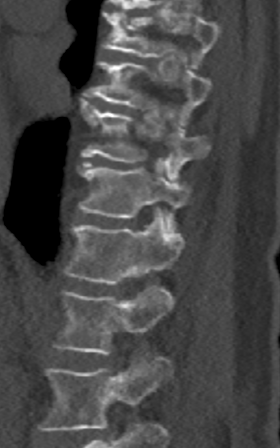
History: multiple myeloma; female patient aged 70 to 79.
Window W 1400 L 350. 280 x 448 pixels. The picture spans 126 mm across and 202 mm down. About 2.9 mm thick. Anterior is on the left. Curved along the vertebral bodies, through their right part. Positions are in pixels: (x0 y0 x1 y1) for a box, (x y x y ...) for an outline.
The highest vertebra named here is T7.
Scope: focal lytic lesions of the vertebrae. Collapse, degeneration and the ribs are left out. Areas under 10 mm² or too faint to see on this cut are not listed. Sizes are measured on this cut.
Sagittal reconstruction of a spine CT, conventional reconstruction; low-dose, no contrast.
The image shows T7 to L3.
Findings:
Osteolytic lesion, 6 by 2 mm, at (127 44 139 49). 14 by 9 mm osteolytic lesion, at (68 389 98 408). Osteolytic lesion, 11 by 5 mm, at (127 381 149 395).
Total: three osteolytic lesions. Largest: 14 by 9 mm.